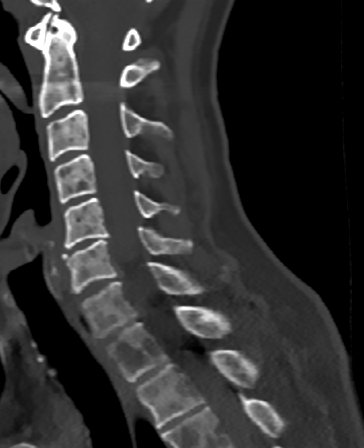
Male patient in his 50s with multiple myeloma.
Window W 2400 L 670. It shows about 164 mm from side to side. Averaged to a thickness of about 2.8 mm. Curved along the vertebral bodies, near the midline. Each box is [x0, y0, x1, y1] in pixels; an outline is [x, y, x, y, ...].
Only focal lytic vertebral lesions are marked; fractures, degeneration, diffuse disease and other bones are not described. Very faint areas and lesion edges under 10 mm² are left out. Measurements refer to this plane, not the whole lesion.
Spine CT, sagittal reformat, 40 keV virtual monoenergetic image; non-contrast, dual-layer spectral CT.
The image shows C1 to T3.
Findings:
Lytic lesion, 5 x 4 mm, at [78, 182, 87, 190]. Lytic lesion, 14 x 8 mm, in 2 parts (size of the first), [117, 343, 143, 365] and [143, 339, 156, 354]. Lytic lesion, partly shown, at [182, 428, 196, 447]. Lytic lesion, partly shown, at [207, 437, 226, 447].
Total: four lytic lesions.